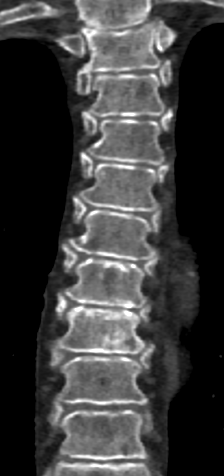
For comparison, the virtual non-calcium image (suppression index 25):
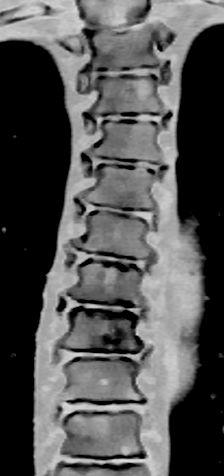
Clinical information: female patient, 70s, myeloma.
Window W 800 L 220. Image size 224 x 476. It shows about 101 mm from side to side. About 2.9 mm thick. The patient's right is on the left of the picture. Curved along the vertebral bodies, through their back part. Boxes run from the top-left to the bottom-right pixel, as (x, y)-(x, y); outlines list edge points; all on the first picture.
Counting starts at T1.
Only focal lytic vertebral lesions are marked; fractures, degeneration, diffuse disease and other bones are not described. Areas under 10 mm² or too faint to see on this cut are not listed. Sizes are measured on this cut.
First image: coronal reconstruction of a spine CT, conventional reconstruction; low-dose technique without contrast.
The image shows T1 to T11.
Levels:
T1: (75, 0)-(150, 29); T2: (84, 26)-(159, 71); T3: (91, 74)-(165, 116); T4: (88, 119)-(163, 164); T5: (82, 164)-(157, 210); T6: (73, 211)-(150, 259); T7: (66, 259)-(144, 307); T8: (58, 307)-(143, 353); T9: (58, 357)-(146, 404); T10: (60, 411)-(146, 459); T11: (53, 463)-(150, 475)
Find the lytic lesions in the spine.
- 8 x 5 mm lytic lesion, at (136, 83)-(148, 98).
- 8 x 6 mm lytic lesion, at (83, 238)-(100, 250).
- 10 x 5 mm lytic lesion, at (103, 269)-(113, 291).
- 5 x 3 mm lytic lesion, at (125, 340)-(135, 348).
- 9 x 5 mm lytic lesion, at (99, 418)-(109, 436).
- 4 x 3 mm lytic lesion, at (121, 445)-(128, 454).